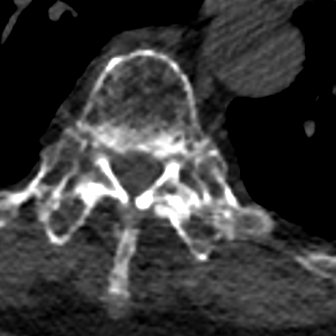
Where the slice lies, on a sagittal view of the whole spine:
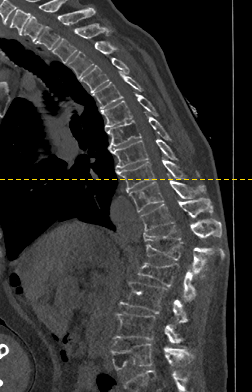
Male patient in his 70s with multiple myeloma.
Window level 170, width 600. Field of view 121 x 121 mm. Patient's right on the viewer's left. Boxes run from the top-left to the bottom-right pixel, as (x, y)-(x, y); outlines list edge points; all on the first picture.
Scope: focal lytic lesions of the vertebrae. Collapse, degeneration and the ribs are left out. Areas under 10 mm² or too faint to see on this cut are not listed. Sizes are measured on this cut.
First image: axial CT slice, enlarged on the vertebra, conventional image; low-dose, no contrast.
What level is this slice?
Levels in the slice: T9 and T10.
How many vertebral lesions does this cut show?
Two osteolytic lesions.
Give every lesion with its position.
Osteolytic lesion, 5 by 3 mm, at (87, 110)-(97, 122).
Osteolytic lesion, 27 by 19 mm, outline (135, 58) (139, 65) (149, 58) (161, 61) (166, 66) (162, 81) (177, 81) (181, 87) (182, 98) (173, 95) (167, 98) (175, 108) (172, 122) (153, 112) (139, 111) (138, 100) (133, 95) (122, 97) (125, 88) (122, 81) (130, 75) (128, 62).